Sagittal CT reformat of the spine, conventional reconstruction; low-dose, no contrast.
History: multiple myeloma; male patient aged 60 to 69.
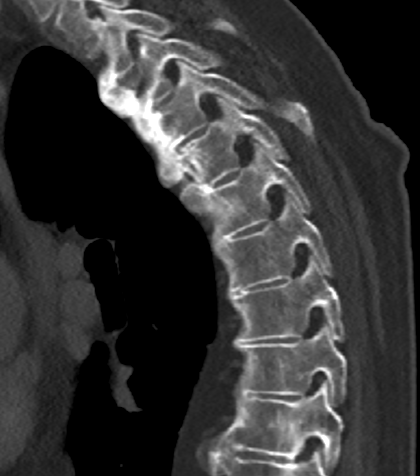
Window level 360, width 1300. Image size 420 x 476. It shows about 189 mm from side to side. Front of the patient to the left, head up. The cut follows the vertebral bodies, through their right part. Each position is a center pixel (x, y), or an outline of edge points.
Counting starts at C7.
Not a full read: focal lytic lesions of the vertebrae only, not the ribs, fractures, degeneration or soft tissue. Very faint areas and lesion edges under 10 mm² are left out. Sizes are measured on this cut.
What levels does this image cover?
The image shows C7 to T11.
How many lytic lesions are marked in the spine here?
One lytic lesion.
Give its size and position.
Partly shown lytic lesion, at center (257, 469).